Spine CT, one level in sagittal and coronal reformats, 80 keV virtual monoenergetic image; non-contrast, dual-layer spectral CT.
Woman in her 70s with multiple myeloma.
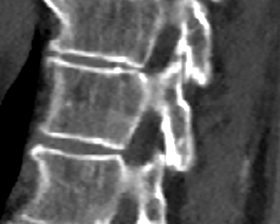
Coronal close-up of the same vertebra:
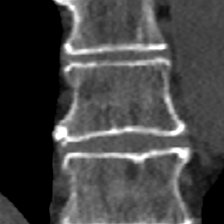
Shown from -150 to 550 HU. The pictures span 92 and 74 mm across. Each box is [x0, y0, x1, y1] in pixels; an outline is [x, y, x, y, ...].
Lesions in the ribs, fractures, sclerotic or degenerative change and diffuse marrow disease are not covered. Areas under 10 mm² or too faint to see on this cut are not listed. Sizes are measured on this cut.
The pictures show the thoracic spine.
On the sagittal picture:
6 x 5 mm osteolytic lesion, at [72, 84, 88, 102].
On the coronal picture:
- 6 x 5 mm osteolytic lesion, at [79, 82, 93, 99].
- 6 x 4 mm osteolytic lesion, at [125, 162, 138, 180].
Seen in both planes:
Sagittal [72, 84, 88, 102] matches coronal [79, 82, 93, 99]; AP 5 mm, transverse 5 mm, craniocaudal 6 mm.